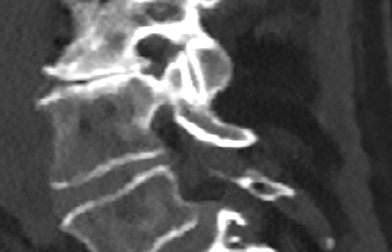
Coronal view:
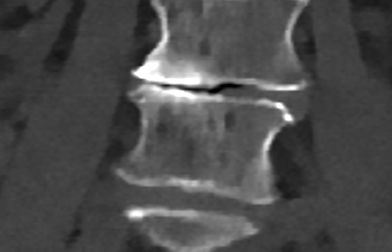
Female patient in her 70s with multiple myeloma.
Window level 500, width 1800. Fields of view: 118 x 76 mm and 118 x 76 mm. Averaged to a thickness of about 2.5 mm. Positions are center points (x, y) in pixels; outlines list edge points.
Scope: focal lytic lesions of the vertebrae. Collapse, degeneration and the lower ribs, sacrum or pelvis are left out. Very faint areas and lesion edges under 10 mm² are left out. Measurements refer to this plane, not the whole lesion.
Two enlarged CT reformats of a vertebra, sagittal then coronal, 40 keV virtual monoenergetic image; low-dose, no contrast.
The pictures show the lumbar spine.
Centered on L4. Neighbors in view: L3 and L5.
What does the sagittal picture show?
Focal lytic lesion, 6 by 3 mm, at center (85, 125).
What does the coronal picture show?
Focal lytic lesion, partly visible, seen as 2 separate areas, center (171, 11) and center (197, 7). 6 by 3 mm focal lytic lesion, at center (205, 46). 6 by 4 mm focal lytic lesion, at center (164, 128).
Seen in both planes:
The lesion at center (85, 125) (sagittal) is the one at center (164, 128) (coronal): 3 mm front to back, 5 mm side to side, 5 mm tall.